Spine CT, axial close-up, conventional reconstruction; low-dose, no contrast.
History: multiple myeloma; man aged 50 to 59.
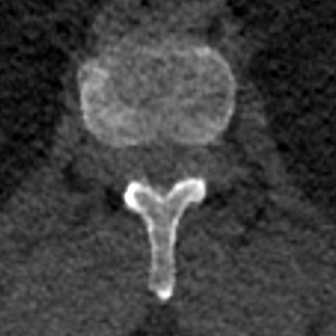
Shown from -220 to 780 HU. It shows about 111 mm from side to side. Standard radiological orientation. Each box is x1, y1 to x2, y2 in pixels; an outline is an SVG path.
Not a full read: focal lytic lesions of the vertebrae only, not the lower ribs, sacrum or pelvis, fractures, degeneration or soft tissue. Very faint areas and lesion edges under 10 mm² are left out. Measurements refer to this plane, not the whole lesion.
Lumbar spine.
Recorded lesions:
No lytic lesion is recorded on this cut.